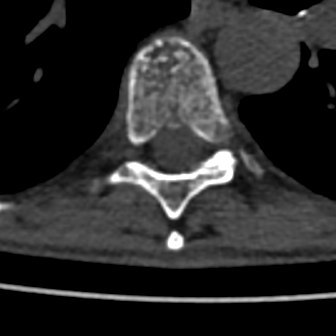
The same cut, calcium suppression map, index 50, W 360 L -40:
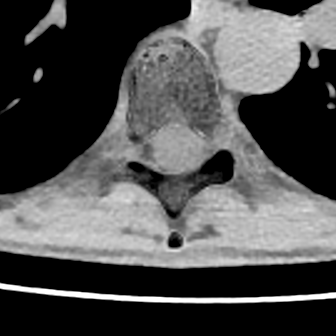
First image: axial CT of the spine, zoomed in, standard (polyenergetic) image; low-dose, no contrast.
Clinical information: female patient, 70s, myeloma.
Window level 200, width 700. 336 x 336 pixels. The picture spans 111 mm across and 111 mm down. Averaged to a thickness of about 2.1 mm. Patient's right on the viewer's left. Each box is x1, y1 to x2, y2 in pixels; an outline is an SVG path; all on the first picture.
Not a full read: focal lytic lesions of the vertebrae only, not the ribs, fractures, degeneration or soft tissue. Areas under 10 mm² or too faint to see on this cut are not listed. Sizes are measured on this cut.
Thoracic spine.
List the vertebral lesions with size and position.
14 x 9 mm focal lytic lesion, outline M166 43L177 45V50L173 53L177 63L170 68L171 77L160 82L155 78L161 72L158 64L164 62L167 56L161 53L152 58L151 53Z.
In all, one focal lytic lesion on this image.